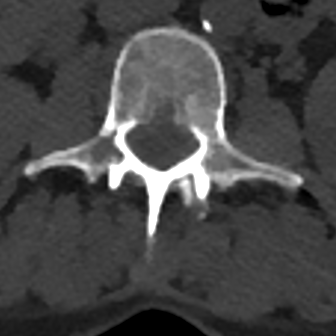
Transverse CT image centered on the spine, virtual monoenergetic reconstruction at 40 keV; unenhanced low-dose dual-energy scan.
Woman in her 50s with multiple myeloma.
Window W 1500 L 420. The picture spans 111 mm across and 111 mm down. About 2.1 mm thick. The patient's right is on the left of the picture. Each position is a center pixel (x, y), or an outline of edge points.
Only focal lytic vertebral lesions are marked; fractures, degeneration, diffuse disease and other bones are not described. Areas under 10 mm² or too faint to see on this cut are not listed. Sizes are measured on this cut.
Region: lumbar spine.
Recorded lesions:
- Osteolytic lesion, 8 mm, outline (101, 139) (109, 139) (116, 151) (96, 160) (93, 150).